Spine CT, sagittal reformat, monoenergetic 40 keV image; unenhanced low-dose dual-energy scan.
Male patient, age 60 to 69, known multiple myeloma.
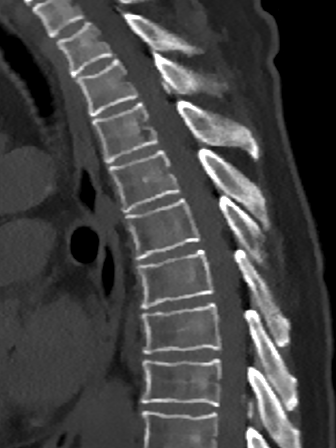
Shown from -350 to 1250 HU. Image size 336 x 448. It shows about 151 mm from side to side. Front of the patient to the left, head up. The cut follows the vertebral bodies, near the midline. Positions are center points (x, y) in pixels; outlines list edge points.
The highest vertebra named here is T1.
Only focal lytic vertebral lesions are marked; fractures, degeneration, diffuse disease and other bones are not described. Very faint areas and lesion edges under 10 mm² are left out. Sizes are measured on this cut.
The image shows T1 to T10.
Findings:
| Finding | Size | Location |
|---|---|---|
| focal osteolytic lesion | 5 mm | center (76, 56) |
| focal osteolytic lesion | 10 mm | center (143, 129) |
| focal osteolytic lesion | 9 mm | center (145, 240) |
| focal osteolytic lesion | 9 mm | center (186, 227) |
| focal osteolytic lesion | 9 mm | center (212, 384) |
| focal osteolytic lesion | partly visible | center (158, 431) |